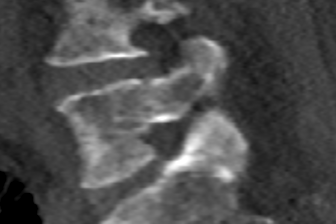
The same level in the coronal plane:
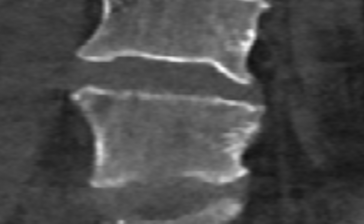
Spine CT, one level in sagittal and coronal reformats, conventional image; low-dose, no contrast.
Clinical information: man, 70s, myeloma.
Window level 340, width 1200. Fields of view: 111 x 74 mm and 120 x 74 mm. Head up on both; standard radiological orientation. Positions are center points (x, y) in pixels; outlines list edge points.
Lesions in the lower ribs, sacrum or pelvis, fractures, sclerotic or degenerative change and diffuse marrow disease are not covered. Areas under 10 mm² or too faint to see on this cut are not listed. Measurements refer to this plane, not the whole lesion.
Region: lumbar spine.
The pictures are centered on L5. Also in view: L4.
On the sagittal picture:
- 9 by 5 mm osteolytic lesion, at center (90, 104).
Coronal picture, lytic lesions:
Partly shown osteolytic lesion, at center (124, 6).
7 by 5 mm osteolytic lesion, at center (103, 104).
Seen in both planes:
Sagittal center (90, 104) matches coronal center (103, 104).